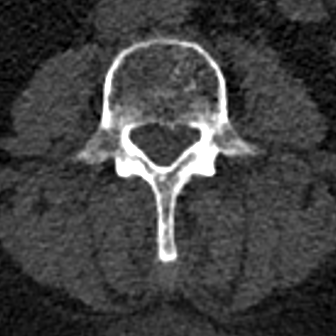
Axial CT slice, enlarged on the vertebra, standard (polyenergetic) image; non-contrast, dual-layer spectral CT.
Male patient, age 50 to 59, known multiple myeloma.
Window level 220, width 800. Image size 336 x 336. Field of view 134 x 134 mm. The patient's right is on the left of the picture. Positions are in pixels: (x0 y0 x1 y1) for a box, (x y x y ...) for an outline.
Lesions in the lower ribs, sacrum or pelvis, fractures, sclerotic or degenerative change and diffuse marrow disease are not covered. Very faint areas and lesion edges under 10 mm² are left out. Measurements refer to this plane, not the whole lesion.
The slice lies in the lumbar spine.
Vertebra: (79 37 253 261).
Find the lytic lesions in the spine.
- Osteolytic lesion, 9 by 6 mm, at (155 103 177 121).
- Osteolytic lesion, 13 by 7 mm, seen as 2 separate areas, of which the first was measured, (201 71 217 102) and (186 50 206 72).